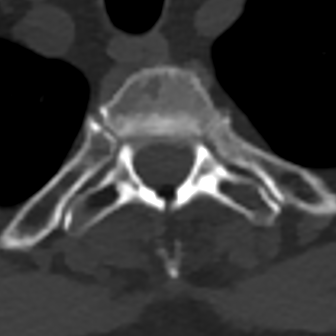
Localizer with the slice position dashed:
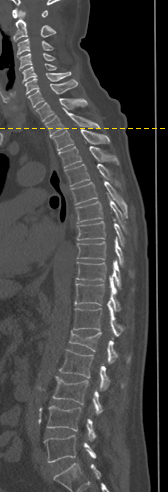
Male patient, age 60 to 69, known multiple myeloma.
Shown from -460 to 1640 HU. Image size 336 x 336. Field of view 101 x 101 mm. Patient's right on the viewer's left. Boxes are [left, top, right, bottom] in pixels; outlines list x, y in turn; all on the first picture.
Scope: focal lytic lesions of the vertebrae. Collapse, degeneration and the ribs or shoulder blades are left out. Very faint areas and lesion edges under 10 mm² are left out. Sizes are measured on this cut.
First image: transverse CT image centered on the spine, virtual monoenergetic reconstruction at 40 keV; unenhanced low-dose dual-energy scan.
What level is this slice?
The slice cuts parts of T2 and T3.
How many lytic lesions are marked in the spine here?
One focal lytic lesion.
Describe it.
Focal lytic lesion, 7 x 5 mm, at [143, 76, 160, 98].